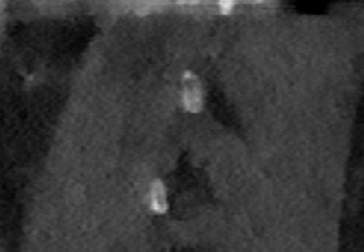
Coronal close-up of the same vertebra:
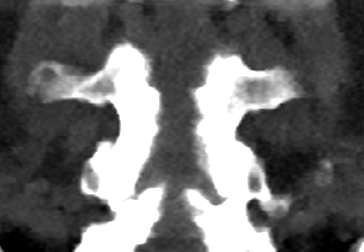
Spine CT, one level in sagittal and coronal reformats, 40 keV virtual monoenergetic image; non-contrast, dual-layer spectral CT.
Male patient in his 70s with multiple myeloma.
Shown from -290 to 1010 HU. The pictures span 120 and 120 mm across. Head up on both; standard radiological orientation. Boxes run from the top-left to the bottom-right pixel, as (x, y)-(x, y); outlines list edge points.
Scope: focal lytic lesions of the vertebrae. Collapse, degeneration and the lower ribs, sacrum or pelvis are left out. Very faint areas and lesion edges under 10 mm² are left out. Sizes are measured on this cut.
The pictures show the lumbar spine.
Centered on L3. Also in view: L4 and L5.
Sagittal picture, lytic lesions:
| Label | Size on this cut | Position |
|---|---|---|
| lytic lesion | 5 mm | (184, 80)-(199, 88) |
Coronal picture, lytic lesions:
| Label | Size on this cut | Position |
|---|---|---|
| lytic lesion | 5 mm | (44, 70)-(57, 80) |
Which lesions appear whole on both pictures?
The lesion at (184, 80)-(199, 88) (sagittal) is the one at (44, 70)-(57, 80) (coronal): 5 mm front to back, 4 mm side to side, 3 mm tall.